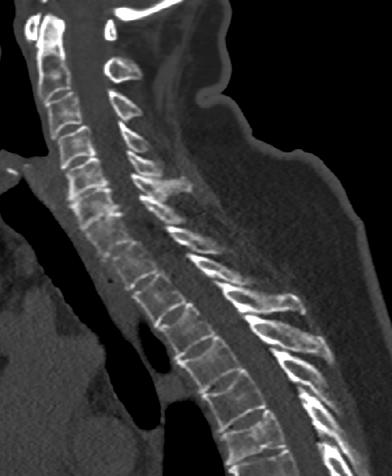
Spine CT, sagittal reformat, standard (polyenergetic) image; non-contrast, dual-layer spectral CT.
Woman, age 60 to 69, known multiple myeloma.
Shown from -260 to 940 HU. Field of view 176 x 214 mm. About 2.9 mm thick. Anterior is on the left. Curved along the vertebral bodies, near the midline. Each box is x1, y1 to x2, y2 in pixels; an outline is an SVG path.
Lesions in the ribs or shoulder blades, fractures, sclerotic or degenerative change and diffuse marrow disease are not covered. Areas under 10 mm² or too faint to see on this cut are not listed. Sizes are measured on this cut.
The image shows C1 to T7.
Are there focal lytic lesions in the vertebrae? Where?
8 by 7 mm focal lytic lesion, at x1=43 y1=56 x2=57 y2=71. 6 by 4 mm focal lytic lesion, at x1=44 y1=79 x2=53 y2=88. 6 by 3 mm focal lytic lesion, at x1=52 y1=105 x2=59 y2=118. 6 by 4 mm focal lytic lesion, at x1=82 y1=207 x2=91 y2=218. Focal lytic lesion, 9 by 6 mm, at x1=171 y1=332 x2=187 y2=349. 13 by 7 mm focal lytic lesion, outline M214 397H223L227 399L226 403L230 406L234 416L228 420H223L220 411L212 402Z.
Total: six focal lytic lesions. The largest measures 13 by 7 mm.